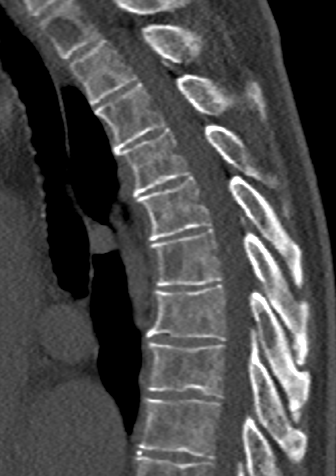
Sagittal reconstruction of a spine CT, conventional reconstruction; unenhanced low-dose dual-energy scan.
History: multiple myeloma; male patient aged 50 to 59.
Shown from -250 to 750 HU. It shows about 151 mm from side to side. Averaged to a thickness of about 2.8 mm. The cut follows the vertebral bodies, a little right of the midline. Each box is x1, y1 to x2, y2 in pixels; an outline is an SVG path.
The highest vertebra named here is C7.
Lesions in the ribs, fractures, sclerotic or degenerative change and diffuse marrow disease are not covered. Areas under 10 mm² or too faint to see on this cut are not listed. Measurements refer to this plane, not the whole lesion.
The image shows C7 to T10.
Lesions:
- Focal osteolytic lesion, 14 x 10 mm, outline M58 17L62 20L71 22L79 30L77 40L73 43L70 44L69 42L59 41L50 34L52 31L50 25L52 21Z.
- Focal osteolytic lesion, 7 x 4 mm, at x1=103 y1=75 x2=114 y2=85.
- Focal osteolytic lesion, 10 x 6 mm, at x1=117 y1=103 x2=130 y2=124.
- Focal osteolytic lesion, 4 x 3 mm, at x1=142 y1=118 x2=149 y2=126.
- Focal osteolytic lesion, 9 x 7 mm, seen as 2 separate areas, of which the first was measured, x1=154 y1=160 x2=173 y2=174 and x1=140 y1=167 x2=149 y2=187.
- Focal osteolytic lesion, 17 x 8 mm, outline M176 243H179L180 245V268L176 277L169 278L164 273V252L169 253Z.
- Focal osteolytic lesion, 16 x 5 mm, at x1=261 y1=313 x2=273 y2=347.
- Focal osteolytic lesion, 6 x 5 mm, at x1=154 y1=421 x2=167 y2=433.
- Focal osteolytic lesion, partly visible, at x1=146 y1=468 x2=157 y2=475.
- Focal osteolytic lesion, partly visible, at x1=185 y1=468 x2=194 y2=475.